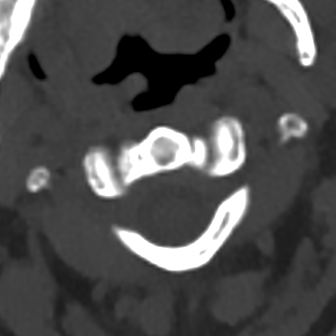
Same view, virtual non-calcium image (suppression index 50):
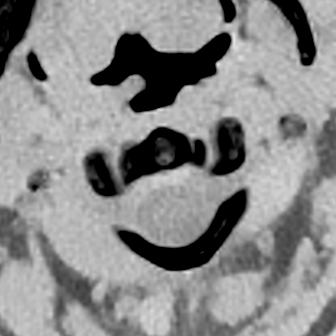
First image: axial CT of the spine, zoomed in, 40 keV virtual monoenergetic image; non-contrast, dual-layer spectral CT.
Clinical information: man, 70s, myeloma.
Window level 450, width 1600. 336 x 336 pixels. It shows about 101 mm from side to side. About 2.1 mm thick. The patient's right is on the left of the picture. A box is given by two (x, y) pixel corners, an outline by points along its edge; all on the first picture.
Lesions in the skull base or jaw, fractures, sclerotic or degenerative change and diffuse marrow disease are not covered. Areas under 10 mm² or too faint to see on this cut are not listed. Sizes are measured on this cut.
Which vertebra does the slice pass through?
Levels in the slice: C1 and C2.
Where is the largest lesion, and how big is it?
No lytic lesion is recorded on this cut.